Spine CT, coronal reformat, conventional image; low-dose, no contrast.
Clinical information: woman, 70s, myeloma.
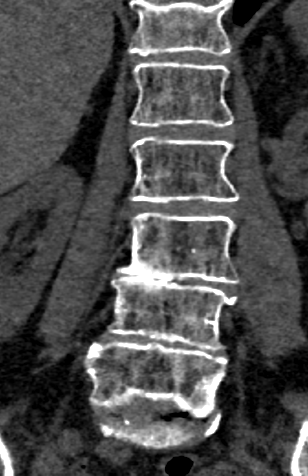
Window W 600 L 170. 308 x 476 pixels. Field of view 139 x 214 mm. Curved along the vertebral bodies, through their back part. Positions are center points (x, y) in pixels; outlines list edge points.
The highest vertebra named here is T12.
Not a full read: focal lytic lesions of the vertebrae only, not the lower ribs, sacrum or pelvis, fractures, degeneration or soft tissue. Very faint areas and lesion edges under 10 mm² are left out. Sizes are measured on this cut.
Vertebrae in view: T12 to L5.
Spine lesions on this image:
11 x 5 mm focal osteolytic lesion, at center (149, 84).
10 x 5 mm focal osteolytic lesion, at center (215, 89).
8 x 5 mm focal osteolytic lesion, at center (147, 165).
6 x 4 mm focal osteolytic lesion, at center (227, 192).
8 x 5 mm focal osteolytic lesion, at center (151, 235).
20 x 10 mm focal osteolytic lesion, at center (181, 242); mean about 10 HU.
6 x 4 mm focal osteolytic lesion, at center (169, 305).
8 x 6 mm focal osteolytic lesion, at center (161, 365).
13 x 7 mm focal osteolytic lesion, at center (190, 382); mean about 30 HU.